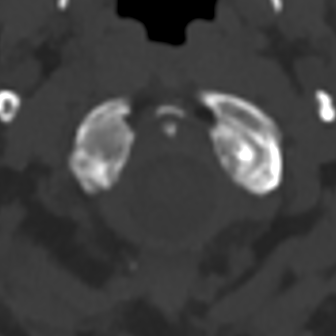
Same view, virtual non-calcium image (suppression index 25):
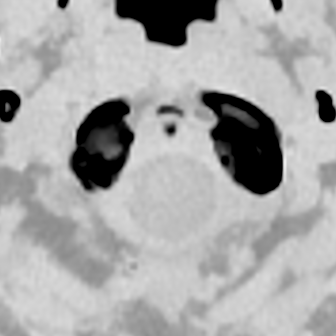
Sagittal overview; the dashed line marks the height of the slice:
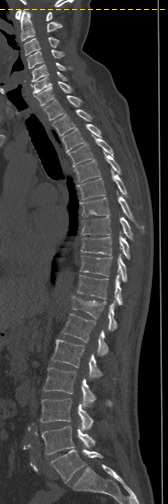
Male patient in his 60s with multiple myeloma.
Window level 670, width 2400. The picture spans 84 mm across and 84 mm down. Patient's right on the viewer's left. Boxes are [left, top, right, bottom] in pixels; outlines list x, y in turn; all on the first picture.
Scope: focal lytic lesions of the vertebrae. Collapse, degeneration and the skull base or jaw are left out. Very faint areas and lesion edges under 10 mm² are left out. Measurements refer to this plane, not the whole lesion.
First image: axial CT slice, enlarged on the vertebra, monoenergetic 40 keV image; unenhanced low-dose dual-energy scan.
This is C1.
The vertebra's cross-section is at [77, 92, 281, 192].
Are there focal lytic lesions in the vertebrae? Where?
No focal lytic lesion is marked on this image.